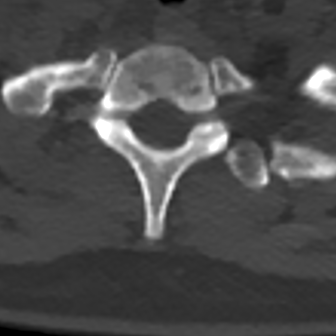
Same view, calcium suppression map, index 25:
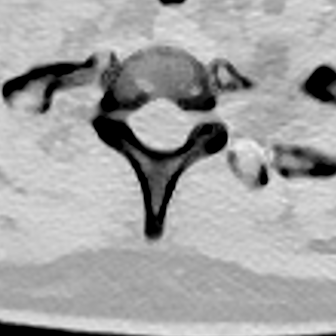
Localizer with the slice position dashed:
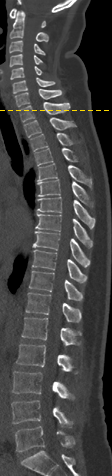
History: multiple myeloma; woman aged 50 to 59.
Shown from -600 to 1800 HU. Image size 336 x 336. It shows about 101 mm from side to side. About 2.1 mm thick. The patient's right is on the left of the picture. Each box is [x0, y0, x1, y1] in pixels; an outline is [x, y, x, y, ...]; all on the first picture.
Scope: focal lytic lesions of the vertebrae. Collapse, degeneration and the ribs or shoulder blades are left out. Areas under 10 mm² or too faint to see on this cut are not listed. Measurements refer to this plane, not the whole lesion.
Top picture: transverse CT image centered on the spine, virtual monoenergetic reconstruction at 40 keV; low-dose, no contrast.
Levels in the slice: T1 and T2.
Lesions:
No lytic lesion was outlined on this cut.